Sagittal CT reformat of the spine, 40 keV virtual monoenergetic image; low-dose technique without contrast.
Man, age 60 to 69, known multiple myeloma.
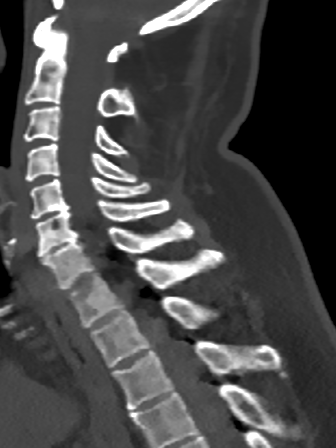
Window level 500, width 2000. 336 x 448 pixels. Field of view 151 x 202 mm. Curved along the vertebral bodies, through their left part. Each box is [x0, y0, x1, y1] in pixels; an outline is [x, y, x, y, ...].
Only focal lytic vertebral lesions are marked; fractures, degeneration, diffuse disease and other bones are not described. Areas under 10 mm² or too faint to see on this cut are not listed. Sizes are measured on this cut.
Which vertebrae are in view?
Levels shown: C1 to T5.
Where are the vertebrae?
C1: [34, 17, 126, 62]
C2: [25, 32, 135, 115]
C3: [25, 106, 126, 154]
C4: [25, 144, 134, 181]
C5: [30, 177, 150, 218]
C6: [36, 200, 170, 256]
C7: [43, 220, 193, 288]
T1: [71, 249, 222, 326]
T2: [91, 297, 209, 365]
T3: [112, 342, 280, 409]
T4: [130, 384, 298, 447]
T5: [182, 431, 272, 447]
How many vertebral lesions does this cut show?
One focal lytic lesion.
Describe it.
4 by 4 mm focal lytic lesion, at [51, 220, 59, 229].